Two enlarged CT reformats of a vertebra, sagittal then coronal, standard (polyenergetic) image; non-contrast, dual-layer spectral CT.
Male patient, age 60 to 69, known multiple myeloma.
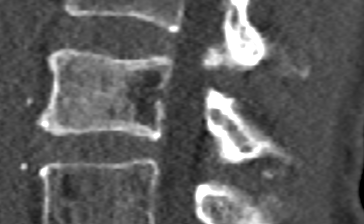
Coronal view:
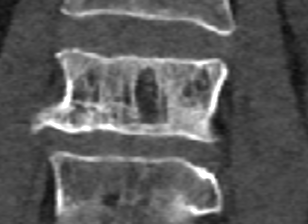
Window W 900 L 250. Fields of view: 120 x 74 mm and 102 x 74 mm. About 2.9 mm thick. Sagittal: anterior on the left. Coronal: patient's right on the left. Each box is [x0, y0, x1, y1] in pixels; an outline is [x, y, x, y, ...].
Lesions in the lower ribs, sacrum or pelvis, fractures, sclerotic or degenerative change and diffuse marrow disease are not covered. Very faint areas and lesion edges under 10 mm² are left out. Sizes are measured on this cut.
Lumbar spine.
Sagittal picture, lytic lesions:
18 x 11 mm osteolytic lesion, at [128, 71, 162, 124]; about 0 HU inside.
9 x 6 mm osteolytic lesion, at [60, 174, 79, 199].
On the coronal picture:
- 5 x 3 mm osteolytic lesion, in 2 parts (size of the first), [73, 89, 86, 99] and [70, 106, 84, 120].
- 18 x 7 mm osteolytic lesion, in 2 parts (size of the first), [135, 70, 157, 123] and [123, 91, 131, 103]; about -10 HU inside.
- 6 x 4 mm osteolytic lesion, at [102, 193, 119, 206].